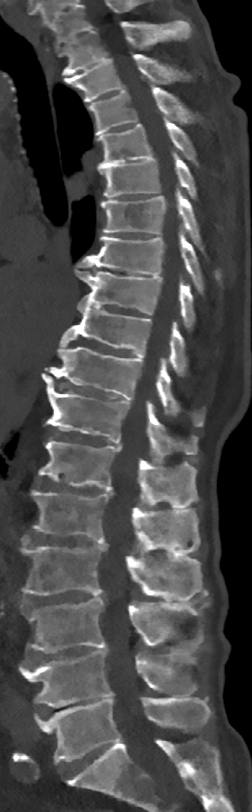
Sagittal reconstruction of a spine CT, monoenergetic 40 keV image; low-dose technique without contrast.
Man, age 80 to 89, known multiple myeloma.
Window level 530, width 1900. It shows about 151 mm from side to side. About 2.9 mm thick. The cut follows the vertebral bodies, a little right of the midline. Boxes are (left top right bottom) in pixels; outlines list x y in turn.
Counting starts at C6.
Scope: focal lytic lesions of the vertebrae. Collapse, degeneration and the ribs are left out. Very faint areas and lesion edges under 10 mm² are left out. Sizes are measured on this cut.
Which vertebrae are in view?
Vertebrae in view: C6 to L5.
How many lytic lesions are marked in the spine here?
Two osteolytic lesions.
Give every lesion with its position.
9 mm osteolytic lesion, at (121 148 134 156).
6 mm osteolytic lesion, in 2 parts (size of the first), (124 208 129 217) and (131 212 136 217).